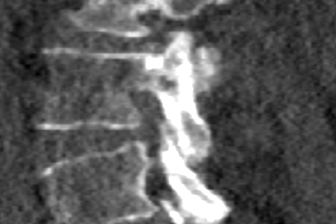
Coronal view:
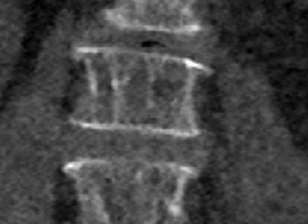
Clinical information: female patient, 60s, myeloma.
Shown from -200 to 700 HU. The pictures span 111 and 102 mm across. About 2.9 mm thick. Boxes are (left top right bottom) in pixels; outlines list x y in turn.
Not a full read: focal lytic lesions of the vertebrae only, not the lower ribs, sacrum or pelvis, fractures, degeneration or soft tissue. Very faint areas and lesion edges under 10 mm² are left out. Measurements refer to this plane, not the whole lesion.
Spine CT, one level in sagittal and coronal reformats, standard (polyenergetic) image; low-dose technique without contrast.
The pictures show the lumbar spine.
The pictures are centered on L3. Neighbors in view: L2 and L4.
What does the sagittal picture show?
17 x 11 mm focal osteolytic lesion, at (51 53 94 99).
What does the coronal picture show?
Focal osteolytic lesion, 16 x 6 mm, at (91 53 112 101). Focal osteolytic lesion, 20 x 16 mm, outline (140 57 146 62 146 71 151 81 159 76 173 82 180 81 182 85 168 99 160 99 151 91 146 97 146 105 143 108 133 108 127 105 124 88 130 78 129 71). Focal osteolytic lesion, partly shown, in 2 parts, (101 178 140 223) and (147 171 173 193).
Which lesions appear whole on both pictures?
The lesion at (51 53 94 99) (sagittal) is the one at (91 53 112 101) (coronal): 14 mm front to back, 7 mm side to side, 16 mm tall.